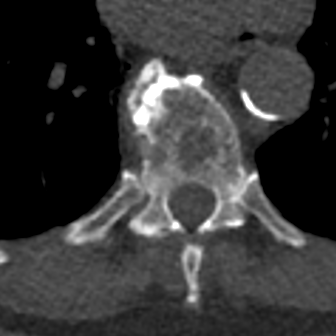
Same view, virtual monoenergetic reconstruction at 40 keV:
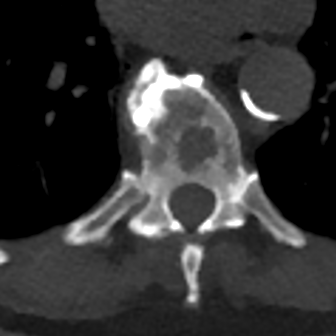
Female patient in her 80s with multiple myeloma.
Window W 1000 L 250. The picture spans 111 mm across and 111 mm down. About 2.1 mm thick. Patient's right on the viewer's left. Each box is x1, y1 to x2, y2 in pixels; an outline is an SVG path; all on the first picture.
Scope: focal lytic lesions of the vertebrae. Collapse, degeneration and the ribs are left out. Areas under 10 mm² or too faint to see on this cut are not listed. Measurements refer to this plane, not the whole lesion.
Top picture: axial CT slice, enlarged on the vertebra, conventional image; unenhanced low-dose dual-energy scan.
Thoracic spine.
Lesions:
Focal osteolytic lesion, 16 by 12 mm, at x1=178 y1=125 x2=217 y2=171; attenuation near 40 HU. 6 by 5 mm focal osteolytic lesion, at x1=185 y1=105 x2=203 y2=120.
Total: two focal osteolytic lesions. The largest measures 16 by 12 mm.